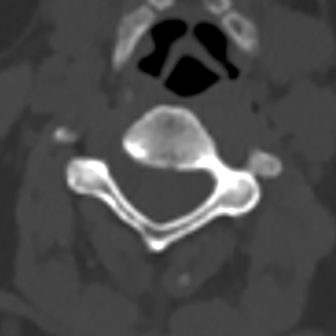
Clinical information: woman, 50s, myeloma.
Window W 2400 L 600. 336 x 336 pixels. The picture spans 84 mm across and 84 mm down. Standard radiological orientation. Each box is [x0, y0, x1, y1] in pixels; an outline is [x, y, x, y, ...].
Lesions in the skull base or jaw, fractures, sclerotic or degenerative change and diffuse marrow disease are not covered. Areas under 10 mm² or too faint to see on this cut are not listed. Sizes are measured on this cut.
Spine CT, axial close-up, 40 keV virtual monoenergetic image; low-dose technique without contrast.
Region: cervical spine.
The vertebra's cross-section is at [54, 105, 280, 252].
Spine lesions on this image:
No focal lytic lesion is marked on this image.